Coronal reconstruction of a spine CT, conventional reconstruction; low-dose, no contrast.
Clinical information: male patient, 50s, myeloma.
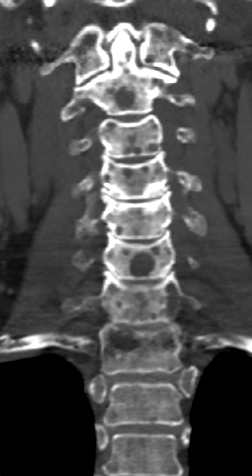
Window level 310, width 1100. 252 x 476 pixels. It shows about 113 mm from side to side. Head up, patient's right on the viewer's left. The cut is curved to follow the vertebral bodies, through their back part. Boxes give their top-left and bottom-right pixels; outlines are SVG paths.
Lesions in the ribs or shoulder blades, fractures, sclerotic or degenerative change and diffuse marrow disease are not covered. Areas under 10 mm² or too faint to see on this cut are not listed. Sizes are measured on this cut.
The image shows C1 to T3.
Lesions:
Lytic lesion, 12 x 9 mm, outline M123 87L135 94L132 105L127 108H120L117 104V100L110 93L112 90H119Z; mean about 80 HU.
Lytic lesion, 8 x 3 mm, at x1=124 y1=147 x2=140 y2=153.
Lytic lesion, 4 x 3 mm, at x1=147 y1=143 x2=155 y2=150.
Lytic lesion, 5 x 4 mm, at x1=123 y1=169 x2=131 y2=178.
Lytic lesion, 12 x 10 mm, outline M139 253L148 254L153 260V266L147 274L134 275L130 272V263L134 256Z; mean about 20 HU.
Lytic lesion, 14 x 7 mm, outline M171 283L174 284L182 299L175 310L169 314L167 312V302L169 300L167 286Z; mean about 30 HU.
Lytic lesion, 18 x 12 mm, outline M111 331H121L123 334H129L133 338L139 340V344L128 351L115 348L113 357H108L105 360L104 349L109 342L108 334Z; mean about -20 HU.
Lytic lesion, 6 x 5 mm, at x1=161 y1=338 x2=174 y2=348.
Lytic lesion, 6 x 4 mm, at x1=106 y1=463 x2=118 y2=471.
Lytic lesion, 4 x 3 mm, at x1=169 y1=466 x2=176 y2=473.